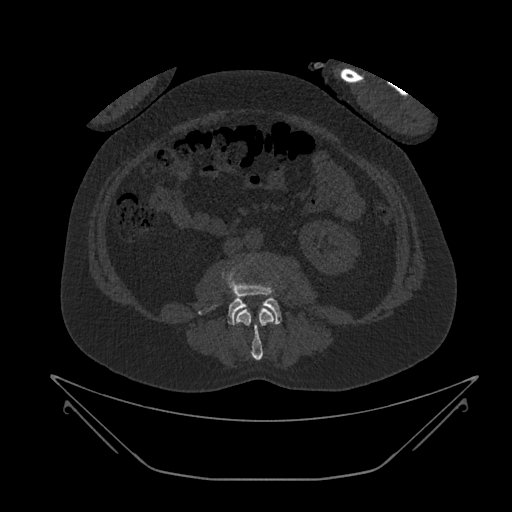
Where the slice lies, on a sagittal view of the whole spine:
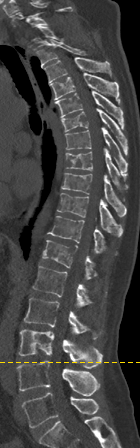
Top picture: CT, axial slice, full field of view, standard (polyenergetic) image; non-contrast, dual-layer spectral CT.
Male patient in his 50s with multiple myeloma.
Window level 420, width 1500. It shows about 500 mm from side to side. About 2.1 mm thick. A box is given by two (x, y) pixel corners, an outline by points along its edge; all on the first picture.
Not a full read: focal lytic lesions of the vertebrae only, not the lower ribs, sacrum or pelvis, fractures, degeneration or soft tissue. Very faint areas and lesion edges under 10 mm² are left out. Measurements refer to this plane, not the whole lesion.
Levels in the slice: L3 and L4.
Lesions:
No lytic lesion is recorded on this cut.